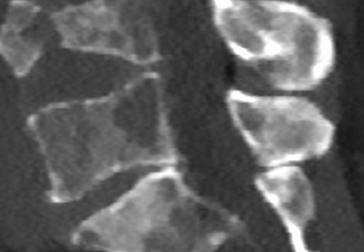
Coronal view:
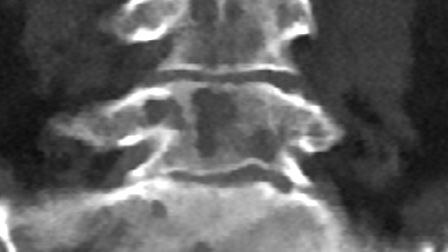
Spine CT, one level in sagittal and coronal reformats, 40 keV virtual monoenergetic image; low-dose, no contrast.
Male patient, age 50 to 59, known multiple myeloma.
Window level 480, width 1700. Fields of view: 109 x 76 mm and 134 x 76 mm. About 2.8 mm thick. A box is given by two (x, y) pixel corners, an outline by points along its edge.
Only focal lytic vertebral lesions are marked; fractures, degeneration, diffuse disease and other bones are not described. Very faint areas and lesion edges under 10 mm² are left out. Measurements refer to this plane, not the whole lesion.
The pictures show the lumbar spine.
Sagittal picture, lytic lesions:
13 x 10 mm focal lytic lesion, outline (39, 12) (49, 13) (48, 16) (54, 20) (54, 28) (60, 33) (62, 49) (44, 49) (41, 42) (30, 37) (24, 38) (21, 34).
Partly shown focal lytic lesion, in 2 parts, outline (114, 0) (156, 0) (156, 26) (152, 29) (148, 25) (143, 38) (149, 47) (149, 53) (146, 55) (135, 52) (135, 42) (129, 34) (130, 26) (120, 22) (120, 5) and (107, 31)-(125, 47).
20 x 13 mm focal lytic lesion, outline (147, 79) (152, 81) (156, 91) (156, 138) (152, 145) (139, 145) (134, 140) (126, 140) (126, 132) (114, 125) (113, 114) (120, 99) (129, 97) (133, 90).
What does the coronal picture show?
- Partly shown focal lytic lesion, in 2 parts, outline (191, 0) (213, 0) (215, 3) (218, 9) (218, 32) (215, 35) (215, 43) (218, 44) (224, 37) (221, 55) (225, 58) (228, 56) (228, 37) (230, 35) (233, 38) (234, 60) (231, 64) (217, 63) (211, 68) (204, 62) (204, 55) (212, 51) (213, 42) (210, 40) (209, 44) (201, 47) (198, 23) (191, 15) and (225, 5)-(240, 19).
- 21 x 14 mm focal lytic lesion, in 2 parts (size of the first), outline (198, 89) (207, 89) (215, 94) (232, 94) (231, 102) (237, 110) (233, 122) (223, 118) (221, 124) (212, 127) (215, 146) (210, 155) (203, 156) (198, 148) (198, 133) (195, 128) (200, 116) (197, 105) (191, 99) (192, 94) and outline (167, 98) (173, 99) (181, 107) (184, 128) (174, 127) (168, 114) (158, 123) (149, 124) (145, 113) (148, 102).
- 11 x 8 mm focal lytic lesion, outline (267, 129) (270, 129) (271, 136) (277, 139) (277, 151) (271, 162) (255, 157) (250, 142) (250, 137) (255, 135) (257, 130).